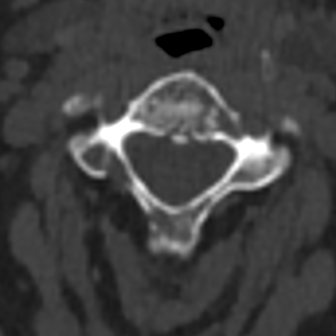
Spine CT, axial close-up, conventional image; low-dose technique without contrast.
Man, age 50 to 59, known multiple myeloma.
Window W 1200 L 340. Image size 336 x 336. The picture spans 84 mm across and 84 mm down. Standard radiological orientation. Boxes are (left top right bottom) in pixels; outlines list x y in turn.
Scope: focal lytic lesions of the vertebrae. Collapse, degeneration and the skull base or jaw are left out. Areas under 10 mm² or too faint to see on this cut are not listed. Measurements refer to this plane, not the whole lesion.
The slice lies in the cervical spine.
The slice passes through C3.
Lesions:
Focal lytic lesion, 0.9 x 0.4 cm, outline (186 85 206 90 213 97 213 103 210 106 203 104 190 93 181 98 180 91).